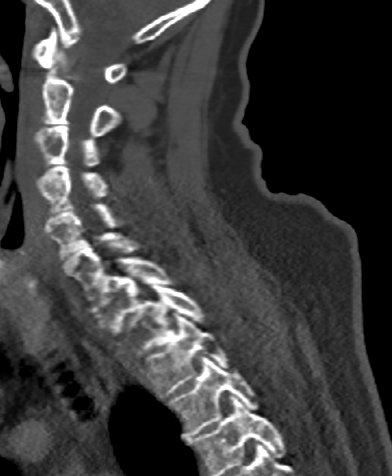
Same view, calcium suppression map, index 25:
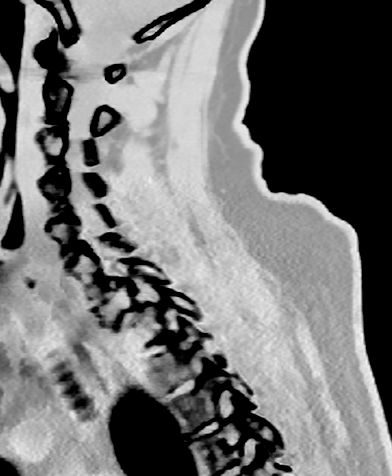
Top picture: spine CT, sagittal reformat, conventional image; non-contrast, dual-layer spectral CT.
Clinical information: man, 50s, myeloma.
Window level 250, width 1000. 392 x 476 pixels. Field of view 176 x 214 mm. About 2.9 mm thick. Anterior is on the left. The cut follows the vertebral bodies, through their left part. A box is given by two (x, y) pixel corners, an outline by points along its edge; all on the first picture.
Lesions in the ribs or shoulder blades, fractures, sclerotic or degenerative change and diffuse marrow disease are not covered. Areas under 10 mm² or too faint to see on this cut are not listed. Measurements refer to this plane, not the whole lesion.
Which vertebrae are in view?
Vertebrae in view: C1 to T5.
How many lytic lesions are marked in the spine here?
Six focal lytic lesions.
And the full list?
- Focal lytic lesion, 1.0 x 0.8 cm, at (45, 136)-(61, 155).
- Focal lytic lesion, 0.7 x 0.6 cm, at (53, 223)-(66, 237).
- Focal lytic lesion, 3.3 x 2.3 cm, seen as 3 separate areas, of which the first was measured, outline (138, 325) (147, 329) (150, 329) (152, 325) (158, 326) (151, 329) (152, 336) (142, 341) (136, 354) (141, 355) (147, 353) (149, 349) (157, 349) (144, 358) (144, 362) (150, 368) (146, 376) (156, 389) (165, 388) (167, 390) (165, 392) (148, 392) (137, 379) (138, 376) (130, 366) (128, 356) (115, 354) (111, 348) (111, 346) (122, 345) (127, 340) (128, 333), (75, 257)-(92, 282) and (136, 281)-(154, 297).
- Focal lytic lesion, 0.5 x 0.3 cm, at (208, 341)-(215, 352).
- Focal lytic lesion, 0.7 x 0.3 cm, at (205, 394)-(212, 409).
- Focal lytic lesion, 1.0 x 0.5 cm, seen as 2 separate areas, of which the first was measured, (212, 446)-(226, 465) and (219, 430)-(237, 444).